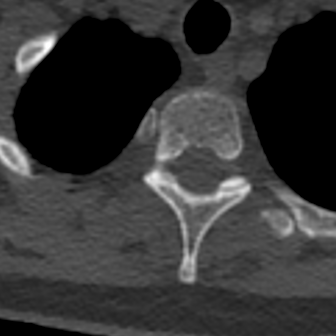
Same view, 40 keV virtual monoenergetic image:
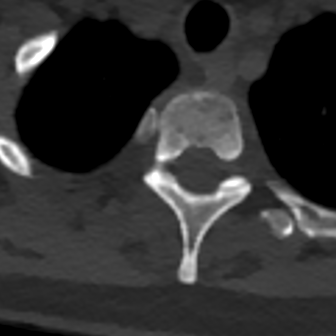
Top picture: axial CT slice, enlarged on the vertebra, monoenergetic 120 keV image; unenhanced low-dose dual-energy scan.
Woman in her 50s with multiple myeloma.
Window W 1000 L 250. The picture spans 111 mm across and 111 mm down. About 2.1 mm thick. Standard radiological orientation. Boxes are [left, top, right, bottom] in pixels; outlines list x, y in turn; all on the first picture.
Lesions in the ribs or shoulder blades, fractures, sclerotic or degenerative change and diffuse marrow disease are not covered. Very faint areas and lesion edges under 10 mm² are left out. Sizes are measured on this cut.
Thoracic spine.
Levels in the slice: T2 and T3.
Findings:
No focal lytic lesion is marked on this image.